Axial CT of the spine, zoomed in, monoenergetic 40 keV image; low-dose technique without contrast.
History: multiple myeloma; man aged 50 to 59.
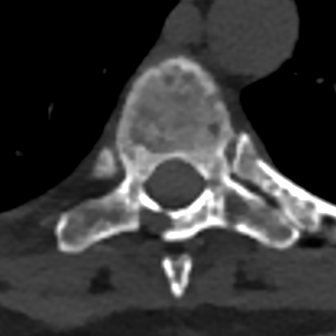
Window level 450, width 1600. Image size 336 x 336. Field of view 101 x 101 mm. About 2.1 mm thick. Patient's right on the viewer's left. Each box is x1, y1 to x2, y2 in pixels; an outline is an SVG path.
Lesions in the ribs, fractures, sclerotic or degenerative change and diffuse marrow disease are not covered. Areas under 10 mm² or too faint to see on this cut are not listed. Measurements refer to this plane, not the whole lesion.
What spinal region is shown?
The slice lies in the thoracic spine.
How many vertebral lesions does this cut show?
One focal lytic lesion.
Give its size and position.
Focal lytic lesion, 0.8 x 0.6 cm, at x1=146 y1=212 x2=171 y2=231.